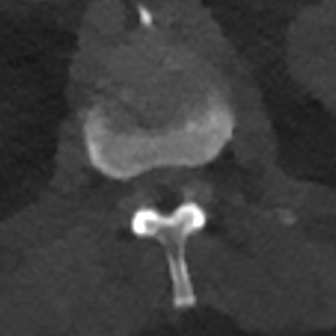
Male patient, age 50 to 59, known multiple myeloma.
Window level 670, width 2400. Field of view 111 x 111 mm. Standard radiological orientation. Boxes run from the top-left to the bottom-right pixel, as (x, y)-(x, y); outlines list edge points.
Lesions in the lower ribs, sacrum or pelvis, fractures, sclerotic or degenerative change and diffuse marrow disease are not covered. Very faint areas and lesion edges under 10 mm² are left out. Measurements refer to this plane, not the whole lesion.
Transverse CT image centered on the spine, monoenergetic 40 keV image; low-dose, no contrast.
Region: lumbar spine.
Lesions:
No lytic lesion was outlined on this cut.